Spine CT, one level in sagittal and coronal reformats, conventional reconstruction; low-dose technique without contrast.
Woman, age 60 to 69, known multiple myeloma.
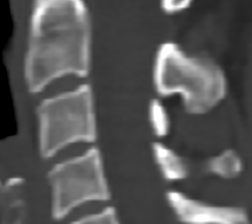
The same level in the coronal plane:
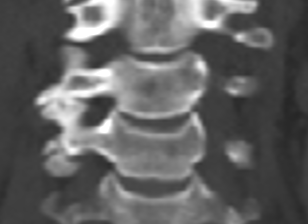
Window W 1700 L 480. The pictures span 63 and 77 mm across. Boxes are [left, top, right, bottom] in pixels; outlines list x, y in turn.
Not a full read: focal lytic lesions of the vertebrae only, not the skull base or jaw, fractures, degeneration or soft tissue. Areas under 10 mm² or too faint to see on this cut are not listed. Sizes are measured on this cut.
Region: cervical spine.
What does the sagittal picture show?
No focal lytic lesion is marked on this image.
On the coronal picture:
No focal lytic lesion is marked on this image.